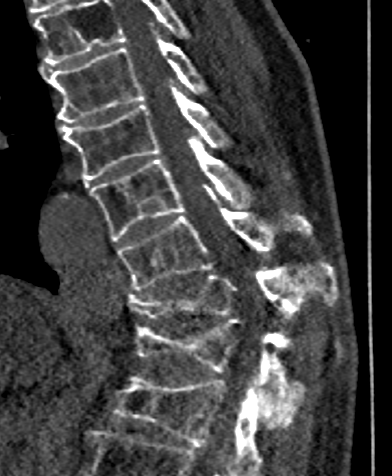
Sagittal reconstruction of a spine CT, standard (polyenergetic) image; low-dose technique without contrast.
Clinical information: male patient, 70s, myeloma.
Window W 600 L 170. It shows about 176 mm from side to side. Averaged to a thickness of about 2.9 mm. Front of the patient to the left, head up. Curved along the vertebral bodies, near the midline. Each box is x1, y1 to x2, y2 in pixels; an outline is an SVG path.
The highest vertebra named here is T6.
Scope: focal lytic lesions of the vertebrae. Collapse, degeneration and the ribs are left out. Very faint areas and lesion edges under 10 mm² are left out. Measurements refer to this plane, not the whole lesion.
Levels shown: T6 to L3.
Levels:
T6: x1=31 y1=0 x2=64 y2=11; T7: x1=33 y1=0 x2=187 y2=63; T8: x1=48 y1=37 x2=204 y2=121; T9: x1=61 y1=88 x2=227 y2=180; T10: x1=90 y1=139 x2=249 y2=240; T11: x1=118 y1=188 x2=312 y2=291; T12: x1=129 y1=262 x2=338 y2=318; L1: x1=135 y1=319 x2=297 y2=425; L2: x1=116 y1=377 x2=260 y2=475; L3: x1=88 y1=432 x2=193 y2=475
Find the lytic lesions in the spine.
| Label | Size on this cut | Position |
|---|---|---|
| osteolytic lesion | 2.4 x 1.7 cm | seen as 2 separate areas, of which the first was measured, outline M99 2L105 3L110 8L116 32L106 40L101 37L85 39L78 29L72 25V21L66 13L71 10L93 6Z and outline M44 19H49L51 30L60 33V40L58 42V45L62 49L60 54L55 53L48 45V35L50 31L47 30L42 23Z |
| osteolytic lesion | 0.7 x 0.5 cm | seen as 2 separate areas, of which the first was measured, x1=68 y1=74 x2=79 y2=88 and x1=72 y1=97 x2=84 y2=106 |
| osteolytic lesion | 2.8 x 1.6 cm | outline M125 123H128L130 129L136 134L130 140L127 153L117 157L109 154L104 164H98L90 171L87 161L90 157V151L95 150L96 147L91 145L84 148L81 143L87 142L93 132L99 135L103 145H108L112 141L123 142L130 133L125 127Z |
| osteolytic lesion | 2.0 x 1.2 cm | seen as 2 separate areas, of which the first was measured, outline M108 186L113 187L116 192L120 193L125 198V207L128 211L136 212L135 215L129 216L118 228L105 207L103 192Z and x1=131 y1=179 x2=140 y2=189 |
| osteolytic lesion | 0.6 x 0.3 cm | x1=146 y1=204 x2=159 y2=211 |
| osteolytic lesion | 0.9 x 0.6 cm | x1=207 y1=342 x2=225 y2=355 |
| osteolytic lesion | 1.2 x 0.8 cm | seen as 2 separate areas, of which the first was measured, x1=126 y1=390 x2=149 y2=412 and x1=159 y1=397 x2=170 y2=413 |
| osteolytic lesion | 0.7 x 0.3 cm | x1=191 y1=419 x2=203 y2=429 |
| osteolytic lesion | partly visible | outline M119 446L123 449L125 461L129 466H132L139 459L131 455L134 453H164L167 458L172 459L164 460L159 466L165 471L146 470L140 475H131L130 472H123H129V470H123L118 466L115 468L113 475H100L101 471L98 465L105 452Z |